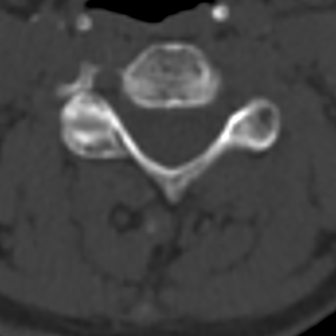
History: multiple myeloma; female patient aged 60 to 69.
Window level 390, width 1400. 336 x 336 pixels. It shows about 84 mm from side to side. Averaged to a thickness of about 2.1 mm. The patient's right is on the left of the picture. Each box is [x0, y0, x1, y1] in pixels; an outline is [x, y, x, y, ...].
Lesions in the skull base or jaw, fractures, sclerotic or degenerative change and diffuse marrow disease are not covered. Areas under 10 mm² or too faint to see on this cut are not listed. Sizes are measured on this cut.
Spine CT, axial close-up, conventional reconstruction; non-contrast, dual-layer spectral CT.
The slice lies in the cervical spine.
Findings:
No focal lytic lesion is marked on this image.